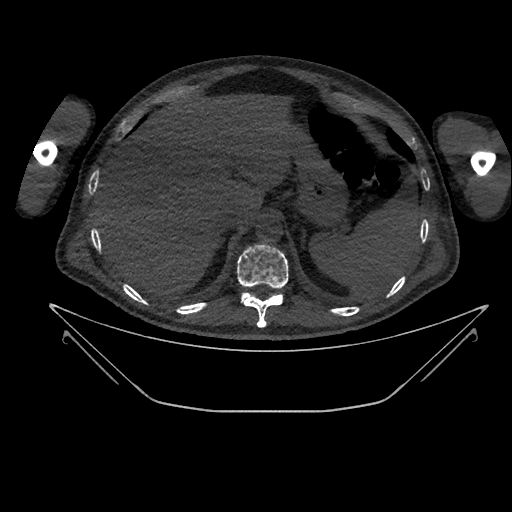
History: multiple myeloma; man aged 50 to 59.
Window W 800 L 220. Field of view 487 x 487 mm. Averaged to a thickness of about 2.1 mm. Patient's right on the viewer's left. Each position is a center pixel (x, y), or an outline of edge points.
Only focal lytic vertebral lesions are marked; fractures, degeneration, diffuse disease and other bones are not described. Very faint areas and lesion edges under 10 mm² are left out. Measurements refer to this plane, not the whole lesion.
CT, axial slice, full field of view, standard (polyenergetic) image; low-dose technique without contrast.
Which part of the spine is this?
Region: thoracic spine.
The slice cuts parts of T11 and T12.
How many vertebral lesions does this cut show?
One focal osteolytic lesion.
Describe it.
10 x 6 mm focal osteolytic lesion, in 5 parts (size of the first), center (248, 275), center (254, 256), center (280, 263), center (244, 260) and center (265, 274).